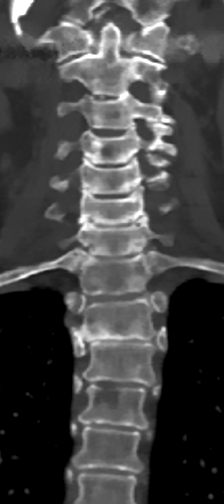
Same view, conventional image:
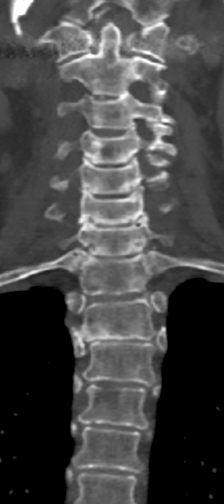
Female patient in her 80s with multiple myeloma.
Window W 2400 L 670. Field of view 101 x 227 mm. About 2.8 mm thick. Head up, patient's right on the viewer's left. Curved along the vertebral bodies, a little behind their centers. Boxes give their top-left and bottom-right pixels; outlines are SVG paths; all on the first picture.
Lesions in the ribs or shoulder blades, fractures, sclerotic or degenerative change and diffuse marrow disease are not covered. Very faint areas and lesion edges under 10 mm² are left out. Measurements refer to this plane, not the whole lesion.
Top picture: coronal reconstruction of a spine CT, virtual monoenergetic reconstruction at 40 keV; low-dose, no contrast.
Levels shown: C1 to T6.
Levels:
C1: x1=39 y1=22 x2=198 y2=61; C2: x1=60 y1=20 x2=167 y2=95; C3: x1=58 y1=92 x2=174 y2=129; C4: x1=56 y1=123 x2=175 y2=164; C5: x1=51 y1=155 x2=169 y2=193; C6: x1=45 y1=187 x2=171 y2=224; C7: x1=60 y1=218 x2=171 y2=255; T1: x1=79 y1=255 x2=152 y2=295; T2: x1=80 y1=298 x2=154 y2=339; T3: x1=83 y1=341 x2=154 y2=384; T4: x1=78 y1=382 x2=148 y2=429; T5: x1=73 y1=427 x2=141 y2=471; T6: x1=74 y1=474 x2=136 y2=503
Spine lesions on this image:
8 x 5 mm focal lytic lesion, at x1=101 y1=145 x2=118 y2=156. 14 x 11 mm focal lytic lesion, at x1=93 y1=382 x2=117 y2=407.
Total: two focal lytic lesions. The largest measures 14 x 11 mm.